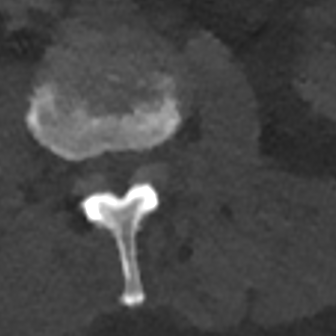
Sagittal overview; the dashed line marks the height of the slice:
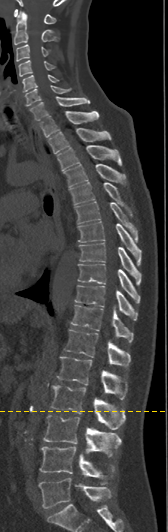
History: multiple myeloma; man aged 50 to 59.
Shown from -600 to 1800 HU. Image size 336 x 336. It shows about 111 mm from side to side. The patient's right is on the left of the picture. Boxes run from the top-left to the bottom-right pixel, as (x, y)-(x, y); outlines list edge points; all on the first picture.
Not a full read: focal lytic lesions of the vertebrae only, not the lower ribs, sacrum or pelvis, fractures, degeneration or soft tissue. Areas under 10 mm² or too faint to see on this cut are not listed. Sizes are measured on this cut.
First image: axial CT slice, enlarged on the vertebra, monoenergetic 40 keV image; low-dose, no contrast.
Level: L2.
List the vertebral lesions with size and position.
No lytic lesion was outlined on this cut.